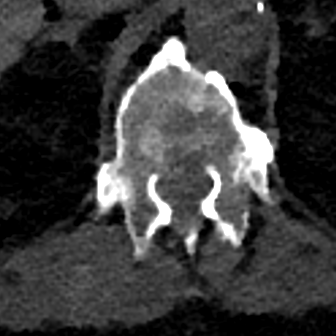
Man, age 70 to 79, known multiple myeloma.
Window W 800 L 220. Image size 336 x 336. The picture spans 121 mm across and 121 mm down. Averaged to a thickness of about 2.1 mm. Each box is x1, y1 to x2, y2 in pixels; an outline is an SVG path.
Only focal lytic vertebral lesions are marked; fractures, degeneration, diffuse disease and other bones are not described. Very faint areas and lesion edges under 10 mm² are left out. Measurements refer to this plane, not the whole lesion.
Spine CT, axial close-up, virtual monoenergetic reconstruction at 40 keV; low-dose technique without contrast.
The slice lies in the thoracic spine.
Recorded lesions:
Focal lytic lesion, 15 x 8 mm, at x1=163 y1=110 x2=202 y2=133.
Total: one focal lytic lesion.